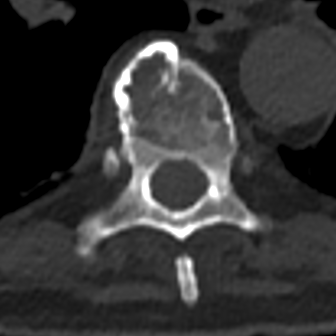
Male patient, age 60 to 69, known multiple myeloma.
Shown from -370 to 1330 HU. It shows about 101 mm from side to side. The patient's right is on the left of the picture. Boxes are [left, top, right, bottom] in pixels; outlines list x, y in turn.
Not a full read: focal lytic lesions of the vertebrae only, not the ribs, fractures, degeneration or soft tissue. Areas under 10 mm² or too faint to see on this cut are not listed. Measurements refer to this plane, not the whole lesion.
Axial CT of the spine, zoomed in, 40 keV virtual monoenergetic image; low-dose, no contrast.
Region: thoracic spine.
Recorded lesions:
[{"label": "focal osteolytic lesion", "size": "35 by 25 mm", "location": "outline [156, 53, 163, 56, 167, 66, 161, 70, 148, 96, 152, 98, 163, 89, 173, 97, 181, 86, 178, 79, 181, 70, 196, 76, 219, 99, 226, 126, 225, 142, 220, 140, 220, 122, 208, 116, 205, 110, 207, 96, 198, 87, 190, 93, 196, 99, 192, 112, 183, 104, 160, 100, 151, 109, 151, 125, 157, 131, 157, 138, 143, 139, 136, 135, 139, 123, 132, 114, 132, 99, 126, 87, 132, 85, 132, 74, 142, 61]"}]